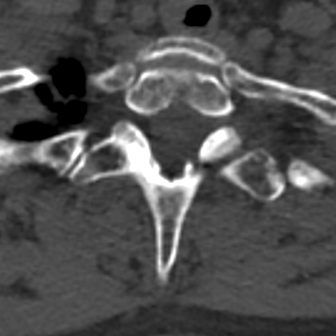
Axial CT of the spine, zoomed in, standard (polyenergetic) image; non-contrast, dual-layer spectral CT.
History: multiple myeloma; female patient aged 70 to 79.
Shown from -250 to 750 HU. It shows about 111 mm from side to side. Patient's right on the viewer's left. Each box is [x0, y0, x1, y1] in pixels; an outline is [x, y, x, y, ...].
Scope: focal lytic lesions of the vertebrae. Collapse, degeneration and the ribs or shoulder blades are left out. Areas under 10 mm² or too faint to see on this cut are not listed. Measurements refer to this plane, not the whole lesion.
Region: cervical and thoracic spine.
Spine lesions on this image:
8 x 6 mm focal lytic lesion, outline [99, 150, 117, 153, 115, 165, 109, 169, 102, 169, 96, 156].
Total: one focal lytic lesion.